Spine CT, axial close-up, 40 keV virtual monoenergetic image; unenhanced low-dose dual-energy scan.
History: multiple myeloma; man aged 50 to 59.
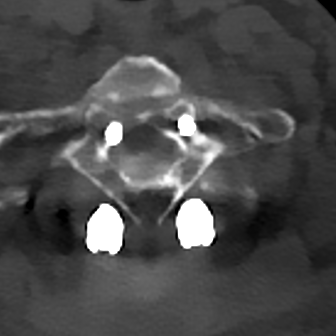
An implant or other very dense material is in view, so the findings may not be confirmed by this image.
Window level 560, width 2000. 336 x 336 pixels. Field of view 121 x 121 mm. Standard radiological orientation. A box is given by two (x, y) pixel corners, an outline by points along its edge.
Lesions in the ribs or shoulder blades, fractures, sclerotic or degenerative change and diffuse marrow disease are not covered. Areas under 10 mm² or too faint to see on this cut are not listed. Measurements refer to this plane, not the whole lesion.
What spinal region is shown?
The slice lies in the cervical and thoracic spine.
The slice cuts parts of C7 and T1.
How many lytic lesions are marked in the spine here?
No lytic lesion was outlined on this cut.